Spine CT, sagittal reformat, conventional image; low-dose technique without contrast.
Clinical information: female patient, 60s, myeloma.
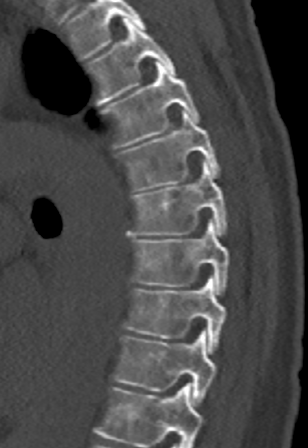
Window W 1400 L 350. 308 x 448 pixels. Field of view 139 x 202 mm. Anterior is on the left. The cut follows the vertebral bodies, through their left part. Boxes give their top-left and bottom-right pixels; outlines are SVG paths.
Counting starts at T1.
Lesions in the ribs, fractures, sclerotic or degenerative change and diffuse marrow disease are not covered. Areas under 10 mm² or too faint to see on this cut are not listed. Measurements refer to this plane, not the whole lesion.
Levels shown: T1 to T10.
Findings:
Focal osteolytic lesion, partly shown, at x1=58 y1=0 x2=66 y2=13. 6 mm focal osteolytic lesion, at x1=149 y1=158 x2=157 y2=170. 6 mm focal osteolytic lesion, at x1=184 y1=215 x2=192 y2=226. 8 mm focal osteolytic lesion, at x1=170 y1=320 x2=185 y2=334.
In all, four focal osteolytic lesions on this image.